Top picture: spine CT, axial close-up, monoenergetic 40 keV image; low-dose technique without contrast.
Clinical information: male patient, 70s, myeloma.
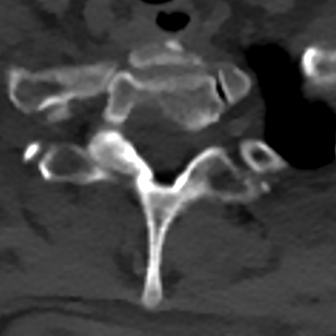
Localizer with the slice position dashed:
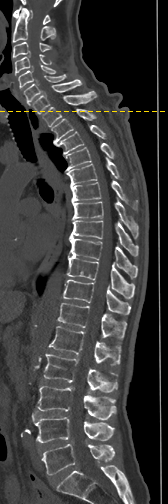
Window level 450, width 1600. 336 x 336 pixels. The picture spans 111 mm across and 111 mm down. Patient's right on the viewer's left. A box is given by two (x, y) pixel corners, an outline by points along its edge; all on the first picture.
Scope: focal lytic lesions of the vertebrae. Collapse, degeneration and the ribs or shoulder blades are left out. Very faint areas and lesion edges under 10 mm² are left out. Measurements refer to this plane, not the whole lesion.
Levels in the slice: C7, T1 and T2.
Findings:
- 7 mm lytic lesion, at (213, 171)-(229, 186).